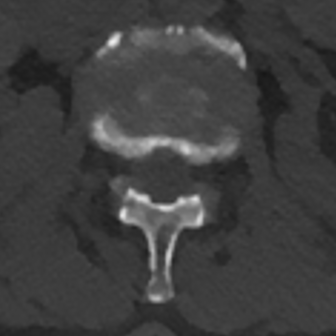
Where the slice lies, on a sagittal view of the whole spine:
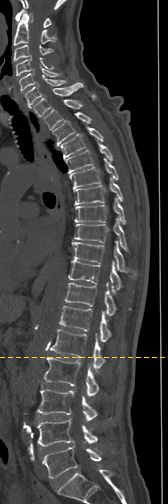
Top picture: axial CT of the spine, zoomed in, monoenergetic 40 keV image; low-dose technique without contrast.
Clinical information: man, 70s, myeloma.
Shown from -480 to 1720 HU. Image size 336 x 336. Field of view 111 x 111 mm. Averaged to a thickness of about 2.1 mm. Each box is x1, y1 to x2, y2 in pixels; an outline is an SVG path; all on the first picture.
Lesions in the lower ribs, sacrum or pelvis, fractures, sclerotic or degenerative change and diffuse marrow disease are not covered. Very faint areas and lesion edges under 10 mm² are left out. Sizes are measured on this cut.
Levels in the slice: L1 and L2.
The vertebra's cross-section is at x1=91 y1=120 x2=235 y2=302.
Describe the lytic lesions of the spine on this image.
No lytic lesion was outlined on this cut.